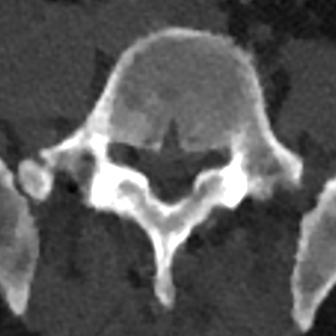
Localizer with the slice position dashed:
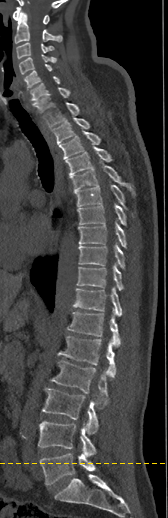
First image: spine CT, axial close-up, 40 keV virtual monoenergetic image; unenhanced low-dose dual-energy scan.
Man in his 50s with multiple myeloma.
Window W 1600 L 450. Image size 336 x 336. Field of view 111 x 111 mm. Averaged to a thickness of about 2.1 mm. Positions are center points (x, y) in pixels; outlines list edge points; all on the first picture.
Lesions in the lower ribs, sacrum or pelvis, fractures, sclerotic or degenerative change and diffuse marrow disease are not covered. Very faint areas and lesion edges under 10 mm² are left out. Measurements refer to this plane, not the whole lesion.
Level: L5.
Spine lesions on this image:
No lytic lesion was outlined on this cut.